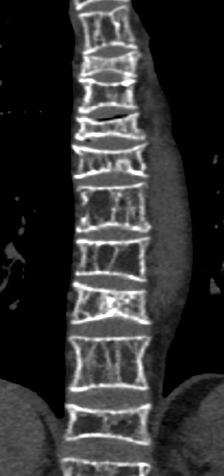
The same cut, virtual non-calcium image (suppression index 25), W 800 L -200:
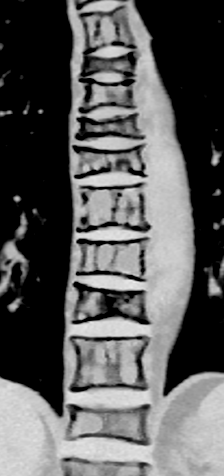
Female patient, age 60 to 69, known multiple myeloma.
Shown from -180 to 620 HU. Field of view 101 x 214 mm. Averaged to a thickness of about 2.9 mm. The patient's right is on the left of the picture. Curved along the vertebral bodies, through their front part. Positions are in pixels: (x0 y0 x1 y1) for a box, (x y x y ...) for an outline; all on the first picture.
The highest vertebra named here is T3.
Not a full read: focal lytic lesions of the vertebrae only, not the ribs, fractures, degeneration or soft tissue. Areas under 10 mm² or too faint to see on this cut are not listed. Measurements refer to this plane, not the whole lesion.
Top picture: coronal reconstruction of a spine CT, conventional image; non-contrast, dual-layer spectral CT.
Vertebrae in view: T3 to L2.
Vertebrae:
T3: (74 0 126 8)
T4: (79 6 135 53)
T5: (81 53 140 77)
T6: (79 79 135 112)
T7: (75 114 145 139)
T8: (74 144 145 177)
T9: (76 183 150 231)
T10: (76 238 149 280)
T11: (72 282 149 323)
T12: (68 335 149 390)
L1: (65 404 150 444)
L2: (61 458 149 475)
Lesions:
- Focal lytic lesion, 11 x 7 mm, seen as 2 separate areas, of which the first was measured, (100 17 114 40) and (87 18 95 36).
- Focal lytic lesion, 18 x 9 mm, outline (94 85 105 86 112 89 117 86 123 86 125 89 122 92 108 89 105 94 105 101 90 104 93 101).
- Focal lytic lesion, 10 x 4 mm, at (92 155 113 169).
- Focal lytic lesion, 6 x 3 mm, at (131 156 138 168).
- Focal lytic lesion, 17 x 13 mm, seen as 4 separate areas, of which the first was measured, (84 190 114 224), (116 198 125 222), (127 188 136 202) and (129 212 137 224).
- Focal lytic lesion, 15 x 12 mm, seen as 2 separate areas, of which the first was measured, (113 244 138 274) and (83 246 112 270).
- Focal lytic lesion, 10 x 7 mm, seen as 2 separate areas, of which the first was measured, (82 294 98 312) and (131 301 137 311).
- Focal lytic lesion, 16 x 8 mm, seen as 4 separate areas, of which the first was measured, (120 348 136 383), (90 365 105 382), (96 345 106 364) and (107 342 117 361).
- Focal lytic lesion, 14 x 9 mm, seen as 2 separate areas, of which the first was measured, (73 413 101 433) and (111 416 136 432).
- Focal lytic lesion, partly visible, seen as 2 separate areas, (116 467 138 475) and (85 467 97 475).